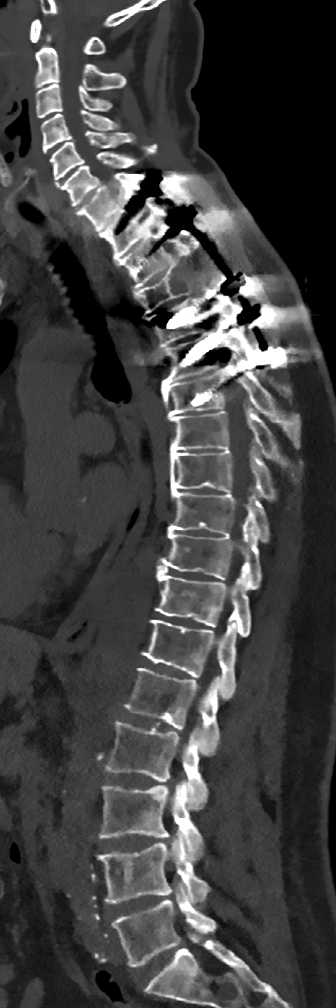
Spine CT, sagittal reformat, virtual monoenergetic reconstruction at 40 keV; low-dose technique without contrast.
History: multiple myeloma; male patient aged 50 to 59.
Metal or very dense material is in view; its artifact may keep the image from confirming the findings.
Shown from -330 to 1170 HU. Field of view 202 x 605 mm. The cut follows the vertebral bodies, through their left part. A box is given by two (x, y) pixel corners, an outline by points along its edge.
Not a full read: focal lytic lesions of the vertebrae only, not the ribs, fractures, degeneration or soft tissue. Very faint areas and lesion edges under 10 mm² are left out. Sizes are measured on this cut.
Vertebrae in view: C1 to L5.
Spine lesions on this image:
1.5 x 1.0 cm osteolytic lesion, in 2 parts (size of the first), (146, 287)-(167, 307) and (169, 273)-(186, 294). 0.8 x 0.5 cm osteolytic lesion, at (185, 432)-(193, 443). 0.7 x 0.4 cm osteolytic lesion, at (185, 459)-(194, 466). 1.1 x 0.9 cm osteolytic lesion, at (158, 693)-(175, 710). 1.8 x 0.8 cm osteolytic lesion, at (110, 859)-(123, 886).
Total: five osteolytic lesions. Largest: 1.8 x 0.8 cm.